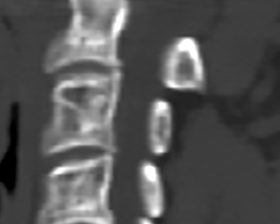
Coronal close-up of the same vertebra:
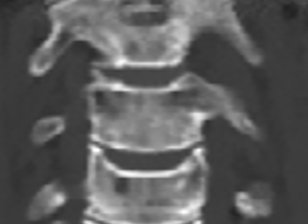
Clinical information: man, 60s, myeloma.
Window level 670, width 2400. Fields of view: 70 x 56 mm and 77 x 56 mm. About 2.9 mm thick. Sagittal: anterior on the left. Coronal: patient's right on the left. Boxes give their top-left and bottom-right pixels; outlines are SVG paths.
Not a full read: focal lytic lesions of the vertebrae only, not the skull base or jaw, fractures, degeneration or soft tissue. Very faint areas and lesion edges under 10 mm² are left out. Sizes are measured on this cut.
Spine CT, one level in sagittal and coronal reformats, monoenergetic 40 keV image; low-dose technique without contrast.
The pictures show the cervical spine.
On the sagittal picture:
- Osteolytic lesion, 0.5 x 0.3 cm, at x1=66 y1=88 x2=85 y2=101.
- Osteolytic lesion, 0.6 x 0.4 cm, at x1=90 y1=165 x2=104 y2=188.
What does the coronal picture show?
- Osteolytic lesion, partly visible, at x1=131 y1=0 x2=169 y2=25.
- Osteolytic lesion, 0.8 x 0.4 cm, at x1=170 y1=89 x2=199 y2=106.
- Osteolytic lesion, 0.4 x 0.3 cm, at x1=115 y1=178 x2=126 y2=193.
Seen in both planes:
Sagittal x1=66 y1=88 x2=85 y2=101 matches coronal x1=170 y1=89 x2=199 y2=106; AP 5 mm, transverse 7 mm, craniocaudal 4 mm.